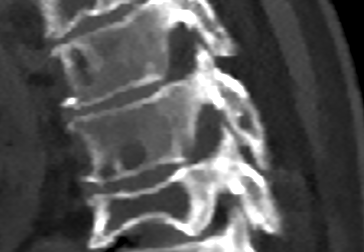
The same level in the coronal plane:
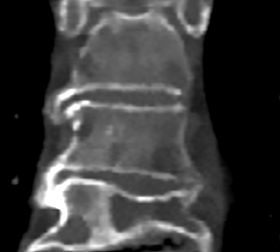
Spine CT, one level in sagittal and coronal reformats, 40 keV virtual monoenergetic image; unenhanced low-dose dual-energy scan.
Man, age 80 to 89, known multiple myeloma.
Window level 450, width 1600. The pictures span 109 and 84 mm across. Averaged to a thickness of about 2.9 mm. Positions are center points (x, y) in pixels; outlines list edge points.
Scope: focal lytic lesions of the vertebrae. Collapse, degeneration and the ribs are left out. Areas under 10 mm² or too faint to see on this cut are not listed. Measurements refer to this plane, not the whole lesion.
Region: thoracic spine.
Centered on T8. Also in view: T6, T7, T9 and T10.
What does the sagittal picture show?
Osteolytic lesion, partly visible, outline (61, 0) (96, 1) (90, 8) (81, 9) (74, 16) (63, 19) (59, 7). 1.1 x 0.4 cm osteolytic lesion, outline (78, 51) (86, 59) (86, 71) (89, 75) (87, 85) (81, 84) (74, 69) (74, 56). Osteolytic lesion, 0.6 x 0.3 cm, at center (103, 49). 0.9 x 0.7 cm osteolytic lesion, outline (128, 142) (137, 142) (145, 150) (143, 160) (130, 169) (124, 167) (120, 156) (120, 151). 2.6 x 1.1 cm osteolytic lesion, outline (174, 183) (178, 183) (187, 193) (187, 212) (181, 218) (174, 217) (167, 211) (143, 211) (114, 229) (107, 228) (111, 200) (134, 200) (143, 194) (153, 194).
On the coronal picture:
0.7 x 0.4 cm osteolytic lesion, at center (84, 65). Osteolytic lesion, 0.8 x 0.7 cm, outline (167, 63) (173, 63) (186, 74) (184, 85) (176, 86) (163, 82) (163, 76) (167, 73). 0.7 x 0.4 cm osteolytic lesion, at center (84, 129). 1.0 x 0.8 cm osteolytic lesion, outline (162, 145) (173, 145) (177, 149) (173, 155) (176, 166) (174, 172) (163, 172) (151, 167) (152, 153). Osteolytic lesion, 1.1 x 0.8 cm, outline (75, 216) (80, 216) (88, 227) (89, 234) (85, 241) (65, 244) (56, 240) (54, 238) (61, 227) (69, 218). 2.7 x 1.1 cm osteolytic lesion, outline (113, 195) (120, 195) (137, 203) (165, 203) (176, 197) (180, 201) (180, 211) (195, 221) (196, 230) (192, 232) (166, 220) (142, 219) (126, 230) (118, 229) (112, 223).
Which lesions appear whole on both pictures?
The lesion at center (103, 49) (sagittal) is the one at center (174, 74) (coronal): 6 mm front to back, 7 mm side to side, 7 mm tall.
The lesion at center (132, 155) (sagittal) is the one at center (164, 158) (coronal): 8 mm front to back, 8 mm side to side, 8 mm tall.
The lesion at center (147, 206) (sagittal) is the one at center (153, 213) (coronal): 24 mm front to back, 26 mm side to side, 14 mm tall.